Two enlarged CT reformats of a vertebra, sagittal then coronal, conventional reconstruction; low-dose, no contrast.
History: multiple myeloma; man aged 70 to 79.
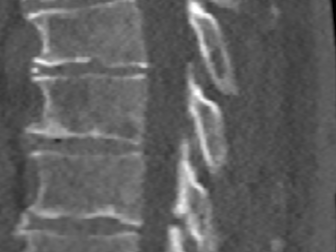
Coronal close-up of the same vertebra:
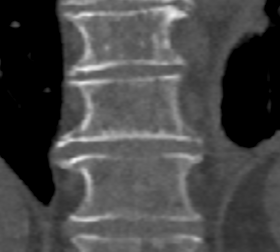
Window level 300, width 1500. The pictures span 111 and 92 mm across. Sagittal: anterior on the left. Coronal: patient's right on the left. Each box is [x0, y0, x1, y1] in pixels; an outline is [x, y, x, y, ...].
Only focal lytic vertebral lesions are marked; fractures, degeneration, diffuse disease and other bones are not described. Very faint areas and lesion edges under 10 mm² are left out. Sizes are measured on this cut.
The pictures show the thoracic spine.
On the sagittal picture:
| Label | Size on this cut | Position |
|---|---|---|
| focal osteolytic lesion | 10 x 8 mm | outline [55, 16, 60, 19, 75, 20, 75, 33, 73, 35, 63, 34, 56, 41, 52, 41, 49, 21] |
| focal osteolytic lesion | 13 x 9 mm | outline [56, 81, 68, 81, 71, 84, 85, 81, 87, 103, 85, 105, 75, 104, 70, 109, 57, 104, 52, 98, 52, 90] |
| focal osteolytic lesion | 6 x 5 mm | [119, 122, 137, 138] |
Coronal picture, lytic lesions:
| Finding | Size | Location |
|---|---|---|
| focal osteolytic lesion | 18 x 15 mm | outline [139, 15, 154, 20, 157, 25, 147, 37, 139, 38, 139, 44, 142, 47, 151, 45, 152, 55, 149, 58, 132, 59, 123, 52, 123, 43, 130, 38, 129, 34, 124, 32, 121, 36, 118, 34, 113, 37, 109, 24, 115, 21, 125, 24] |
| focal osteolytic lesion | 13 x 9 mm | outline [110, 83, 119, 86, 120, 91, 116, 97, 120, 101, 129, 103, 128, 107, 118, 113, 112, 108, 102, 107, 91, 98] |
| focal osteolytic lesion | partly shown | [141, 242, 158, 251] |
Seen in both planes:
Sagittal [49, 16, 75, 41] matches coronal [109, 15, 157, 59]; AP 9 mm, transverse 16 mm, craniocaudal 15 mm.
Sagittal [52, 81, 88, 109] matches coronal [91, 83, 129, 113]; AP 12 mm, transverse 13 mm, craniocaudal 10 mm.